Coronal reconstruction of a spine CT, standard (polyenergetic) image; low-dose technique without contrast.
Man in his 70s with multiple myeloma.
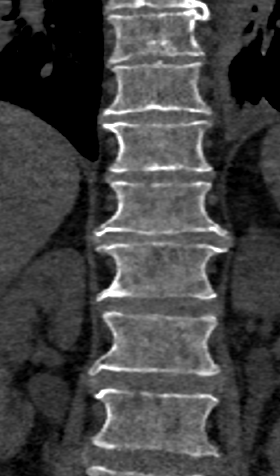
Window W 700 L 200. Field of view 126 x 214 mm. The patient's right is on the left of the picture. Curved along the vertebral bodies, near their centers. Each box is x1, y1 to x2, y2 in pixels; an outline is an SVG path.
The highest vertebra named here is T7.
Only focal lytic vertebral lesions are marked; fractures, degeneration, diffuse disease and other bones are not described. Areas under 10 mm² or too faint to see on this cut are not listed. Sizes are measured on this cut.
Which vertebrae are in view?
Vertebrae in view: T7 to L3.
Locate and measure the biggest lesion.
Lytic lesion, 11 mm, seen as 2 separate areas, of which the first was measured, x1=170 y1=32 x2=191 y2=50 and x1=151 y1=22 x2=159 y2=32; mean about 90 HU.
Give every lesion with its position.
- Lytic lesion, 11 mm, seen as 2 separate areas, of which the first was measured, x1=170 y1=32 x2=191 y2=50 and x1=151 y1=22 x2=159 y2=32; mean about 90 HU.
- Lytic lesion, 6 mm, at x1=152 y1=248 x2=161 y2=260.